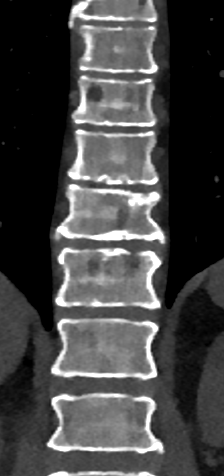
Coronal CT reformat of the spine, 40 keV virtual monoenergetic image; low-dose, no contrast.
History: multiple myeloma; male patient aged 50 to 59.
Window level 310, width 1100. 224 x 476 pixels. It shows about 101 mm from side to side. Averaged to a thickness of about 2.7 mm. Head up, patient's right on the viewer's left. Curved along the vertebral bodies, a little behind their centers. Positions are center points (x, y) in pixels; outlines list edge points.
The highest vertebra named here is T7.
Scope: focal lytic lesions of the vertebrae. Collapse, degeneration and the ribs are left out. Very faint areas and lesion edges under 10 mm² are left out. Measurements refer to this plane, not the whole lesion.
Levels shown: T7 to L3.
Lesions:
[{"label": "osteolytic lesion", "size": "9 x 7 mm", "location": "center (93, 91)"},
{"label": "osteolytic lesion", "size": "5 x 3 mm", "location": "center (129, 96)"},
{"label": "osteolytic lesion", "size": "9 x 5 mm", "location": "center (122, 218)"},
{"label": "osteolytic lesion", "size": "7 x 5 mm", "location": "center (93, 265)"},
{"label": "osteolytic lesion", "size": "8 x 7 mm", "location": "center (132, 263)"},
{"label": "osteolytic lesion", "size": "6 x 3 mm", "location": "center (67, 420)"}]